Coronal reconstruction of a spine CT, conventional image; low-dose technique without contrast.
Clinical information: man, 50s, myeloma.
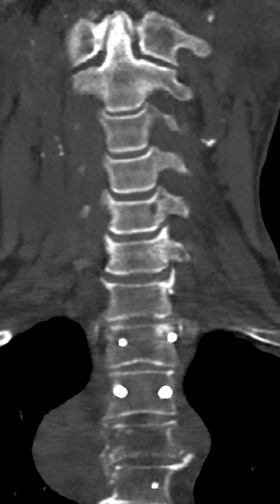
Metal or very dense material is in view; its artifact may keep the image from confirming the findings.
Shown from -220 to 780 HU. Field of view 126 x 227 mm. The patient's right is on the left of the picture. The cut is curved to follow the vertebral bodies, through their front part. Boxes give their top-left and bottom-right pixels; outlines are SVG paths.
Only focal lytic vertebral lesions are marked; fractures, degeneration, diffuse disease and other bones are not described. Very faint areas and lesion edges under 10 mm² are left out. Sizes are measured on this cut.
Vertebrae in view: C1 to T4.
Levels:
C1: x1=68 y1=12 x2=211 y2=65; C2: x1=72 y1=22 x2=191 y2=112; C3: x1=100 y1=104 x2=177 y2=152; C4: x1=81 y1=147 x2=187 y2=193; C5: x1=82 y1=187 x2=189 y2=233; C6: x1=77 y1=226 x2=189 y2=275; C7: x1=102 y1=269 x2=173 y2=321; T1: x1=106 y1=324 x2=177 y2=367; T2: x1=104 y1=369 x2=175 y2=417; T3: x1=108 y1=421 x2=181 y2=457; T4: x1=102 y1=464 x2=184 y2=503
Recorded lesions:
Focal lytic lesion, 0.4 x 0.3 cm, at x1=149 y1=204 x2=156 y2=212.
Total: one focal lytic lesion.